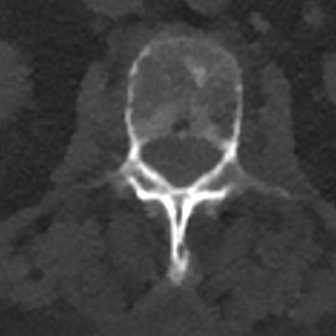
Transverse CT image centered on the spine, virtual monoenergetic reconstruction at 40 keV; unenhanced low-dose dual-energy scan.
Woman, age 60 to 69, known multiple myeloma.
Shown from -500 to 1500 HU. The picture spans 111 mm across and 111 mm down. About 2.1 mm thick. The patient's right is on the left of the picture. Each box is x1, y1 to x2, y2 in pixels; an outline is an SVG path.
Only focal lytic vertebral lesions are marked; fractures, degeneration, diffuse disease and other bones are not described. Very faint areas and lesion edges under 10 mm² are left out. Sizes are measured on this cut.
Lumbar spine.
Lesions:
Focal lytic lesion, 12 by 8 mm, outline M226 102L236 104L229 135H224L222 128L211 120V114L220 116L225 111Z.
Total: one focal lytic lesion.